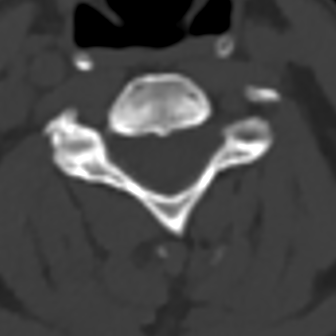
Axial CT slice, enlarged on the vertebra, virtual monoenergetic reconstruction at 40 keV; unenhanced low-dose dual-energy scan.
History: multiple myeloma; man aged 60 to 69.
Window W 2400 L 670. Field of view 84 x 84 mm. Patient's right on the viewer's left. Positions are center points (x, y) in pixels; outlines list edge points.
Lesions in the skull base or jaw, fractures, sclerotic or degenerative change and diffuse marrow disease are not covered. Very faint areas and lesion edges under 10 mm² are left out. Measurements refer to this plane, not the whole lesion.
Cervical spine.
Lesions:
No lytic lesion was outlined on this cut.